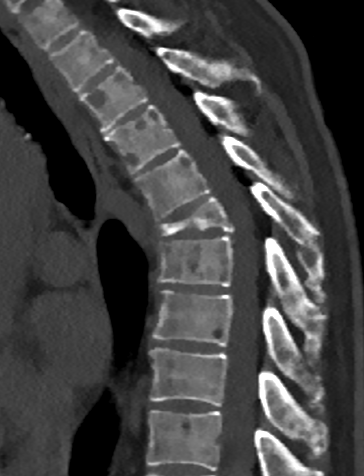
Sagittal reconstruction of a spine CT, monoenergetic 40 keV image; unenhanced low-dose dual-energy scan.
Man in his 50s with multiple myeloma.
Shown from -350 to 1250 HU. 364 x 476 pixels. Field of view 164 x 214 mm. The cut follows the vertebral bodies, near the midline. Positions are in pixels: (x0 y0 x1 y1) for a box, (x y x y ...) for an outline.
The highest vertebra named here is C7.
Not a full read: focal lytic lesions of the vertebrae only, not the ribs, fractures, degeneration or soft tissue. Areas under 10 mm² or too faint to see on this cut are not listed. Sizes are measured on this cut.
Levels shown: C7 to T10.
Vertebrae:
C7: (5 0 25 11)
T1: (22 0 115 48)
T2: (50 9 170 90)
T3: (81 48 260 130)
T4: (105 92 245 173)
T5: (135 137 316 233)
T6: (161 182 323 300)
T7: (159 237 325 349)
T8: (153 291 321 406)
T9: (150 349 327 454)
T10: (146 411 323 475)
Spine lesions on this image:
Osteolytic lesion, 0.9 x 0.8 cm, at (87 89 107 108).
Osteolytic lesion, 0.6 x 0.4 cm, at (114 73 125 81).
Osteolytic lesion, 0.7 x 0.5 cm, at (124 153 138 166).
Osteolytic lesion, 0.5 x 0.4 cm, at (135 119 145 129).
Osteolytic lesion, 0.5 x 0.4 cm, at (181 158 190 167).
Osteolytic lesion, 1.2 x 0.6 cm, at (186 245 200 271).
Osteolytic lesion, 0.5 x 0.4 cm, at (213 328 223 338).